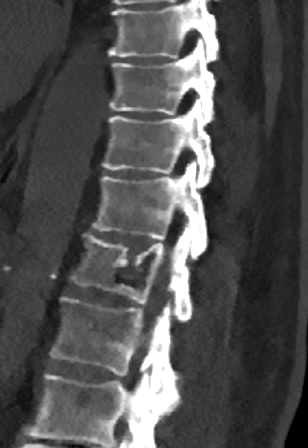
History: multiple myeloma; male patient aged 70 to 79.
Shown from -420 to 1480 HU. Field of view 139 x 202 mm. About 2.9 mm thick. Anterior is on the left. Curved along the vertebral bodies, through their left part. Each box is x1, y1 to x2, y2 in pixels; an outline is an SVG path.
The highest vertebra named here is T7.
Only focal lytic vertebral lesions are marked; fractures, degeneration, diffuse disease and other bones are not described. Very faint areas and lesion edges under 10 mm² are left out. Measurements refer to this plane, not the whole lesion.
Sagittal CT reformat of the spine, monoenergetic 40 keV image; non-contrast, dual-layer spectral CT.
Vertebrae in view: T7 to L2.
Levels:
T7: x1=113 y1=0 x2=175 y2=3
T8: x1=109 y1=0 x2=219 y2=61
T9: x1=109 y1=40 x2=214 y2=122
T10: x1=103 y1=101 x2=214 y2=186
T11: x1=92 y1=162 x2=208 y2=257
T12: x1=70 y1=228 x2=191 y2=321
L1: x1=51 y1=297 x2=178 y2=413
L2: x1=27 y1=375 x2=158 y2=447
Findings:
22 x 14 mm osteolytic lesion, outline M151 253L154 254V257L149 262V266L146 270L147 274L145 276L144 287H132L128 284L114 281L116 269L126 267L129 264V260H132V266L136 271H142V264L146 256Z. Osteolytic lesion, 5 x 4 mm, at x1=79 y1=394 x2=88 y2=403.
Summary: two osteolytic lesions. The largest measures 22 x 14 mm.